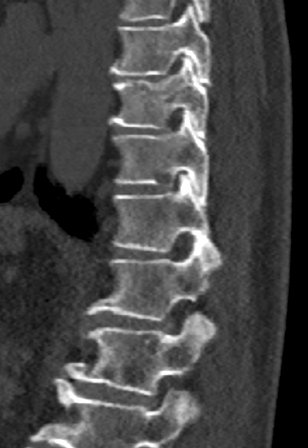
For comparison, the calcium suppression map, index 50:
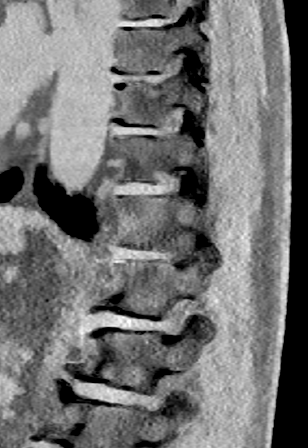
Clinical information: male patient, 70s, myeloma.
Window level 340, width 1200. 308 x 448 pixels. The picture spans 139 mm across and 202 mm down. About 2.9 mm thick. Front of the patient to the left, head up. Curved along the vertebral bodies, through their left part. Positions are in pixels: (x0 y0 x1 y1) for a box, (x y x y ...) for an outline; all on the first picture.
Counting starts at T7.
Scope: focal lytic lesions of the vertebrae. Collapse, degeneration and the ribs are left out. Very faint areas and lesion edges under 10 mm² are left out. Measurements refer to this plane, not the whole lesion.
First image: sagittal CT reformat of the spine, conventional reconstruction; unenhanced low-dose dual-energy scan.
Vertebrae in view: T7 to L2.
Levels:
T7: (120 0 210 21)
T8: (111 6 210 84)
T9: (109 58 208 136)
T10: (114 116 208 204)
T11: (114 175 219 268)
T12: (88 241 215 335)
L1: (65 314 206 395)
L2: (31 378 195 447)
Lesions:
Osteolytic lesion, 8 by 5 mm, at (155 172 169 184). Osteolytic lesion, 5 by 4 mm, at (103 370 113 378). Osteolytic lesion, 11 by 10 mm, at (123 362 144 384).
Summary: three osteolytic lesions. The largest measures 11 by 10 mm.